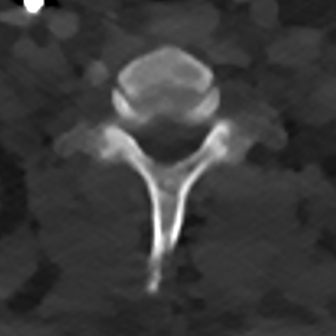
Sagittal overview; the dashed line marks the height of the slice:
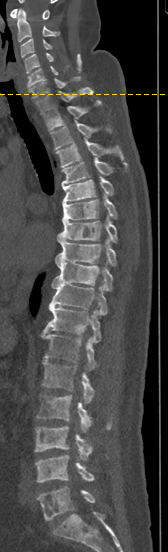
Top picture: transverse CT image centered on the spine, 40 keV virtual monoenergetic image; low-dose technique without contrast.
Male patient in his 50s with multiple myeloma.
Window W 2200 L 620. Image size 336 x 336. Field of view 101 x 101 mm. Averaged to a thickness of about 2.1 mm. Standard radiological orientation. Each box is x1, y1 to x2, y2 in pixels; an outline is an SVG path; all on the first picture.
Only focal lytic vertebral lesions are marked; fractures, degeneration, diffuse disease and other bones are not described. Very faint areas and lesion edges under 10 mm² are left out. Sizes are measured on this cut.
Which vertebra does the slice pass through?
Levels in the slice: C6 and C7.
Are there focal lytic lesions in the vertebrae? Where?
No focal lytic lesion is marked on this image.